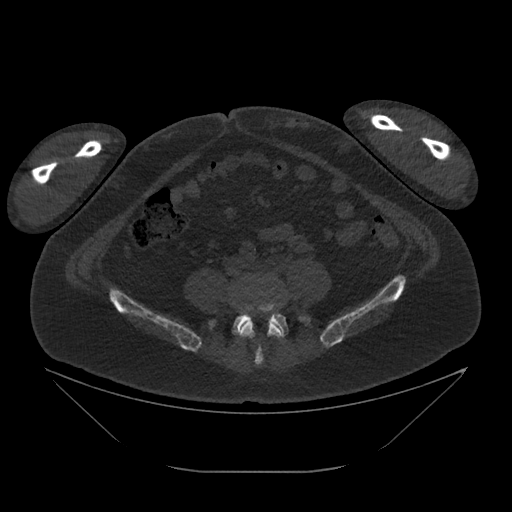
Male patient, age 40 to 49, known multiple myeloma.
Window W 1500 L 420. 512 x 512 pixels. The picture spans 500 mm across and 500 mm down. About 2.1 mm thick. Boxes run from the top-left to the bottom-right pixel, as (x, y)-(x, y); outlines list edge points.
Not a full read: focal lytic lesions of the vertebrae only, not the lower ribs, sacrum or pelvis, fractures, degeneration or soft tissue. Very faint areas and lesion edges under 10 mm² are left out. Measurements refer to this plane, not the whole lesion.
Transverse CT image of the body, conventional image; unenhanced low-dose dual-energy scan.
Lumbar spine.
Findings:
No focal lytic lesion is marked on this image.